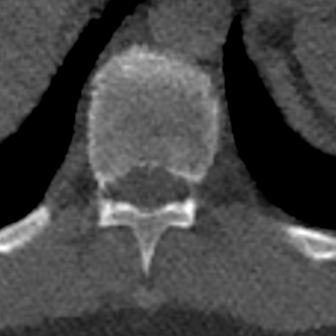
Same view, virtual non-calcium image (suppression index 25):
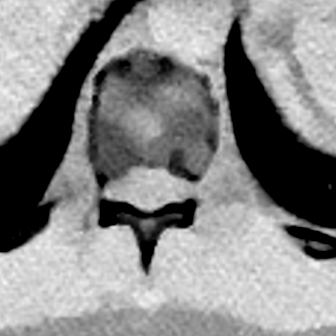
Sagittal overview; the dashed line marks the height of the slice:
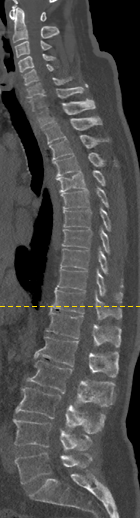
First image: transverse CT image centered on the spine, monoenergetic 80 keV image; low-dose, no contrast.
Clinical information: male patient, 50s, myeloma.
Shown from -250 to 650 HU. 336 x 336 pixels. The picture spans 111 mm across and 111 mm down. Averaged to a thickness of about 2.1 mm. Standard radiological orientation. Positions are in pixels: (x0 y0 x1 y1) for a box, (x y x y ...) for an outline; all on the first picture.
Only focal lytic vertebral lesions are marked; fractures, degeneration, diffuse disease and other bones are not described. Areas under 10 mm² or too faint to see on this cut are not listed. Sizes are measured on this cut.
Level: T11.
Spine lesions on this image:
No focal lytic lesion is marked on this image.